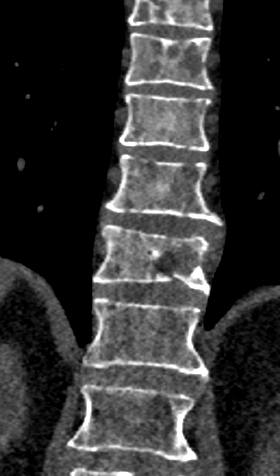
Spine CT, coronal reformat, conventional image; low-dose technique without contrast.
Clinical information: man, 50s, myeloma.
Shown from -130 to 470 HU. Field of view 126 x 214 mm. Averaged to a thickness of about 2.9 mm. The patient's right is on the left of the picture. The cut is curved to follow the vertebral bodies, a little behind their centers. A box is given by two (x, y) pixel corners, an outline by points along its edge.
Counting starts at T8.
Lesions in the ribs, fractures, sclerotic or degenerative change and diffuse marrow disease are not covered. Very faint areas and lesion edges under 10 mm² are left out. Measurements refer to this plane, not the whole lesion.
Vertebrae in view: T8 to L3.
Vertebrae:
T8: (128, 0)-(212, 29); T9: (126, 33)-(210, 88); T10: (120, 93)-(210, 150); T11: (107, 155)-(220, 223); T12: (94, 224)-(210, 293); L1: (83, 298)-(208, 376); L2: (68, 385)-(195, 460); L3: (70, 468)-(132, 475)
Recorded lesions:
Osteolytic lesion, 10 by 5 mm, in 2 parts (size of the first), (137, 2)-(148, 21) and (152, 0)-(166, 19). 18 by 11 mm osteolytic lesion, in 3 parts (size of the first), outline (179, 42) (183, 44) (177, 46) (179, 49) (185, 49) (190, 46) (197, 47) (203, 63) (197, 74) (192, 73) (179, 64) (179, 62) (182, 61) (180, 52) (172, 57) (167, 53) (167, 50) (170, 47), (143, 61)-(160, 77) and (152, 41)-(161, 55). 7 by 4 mm osteolytic lesion, at (134, 124)-(142, 137). 8 by 3 mm osteolytic lesion, in 2 parts (size of the first), (191, 118)-(197, 134) and (185, 103)-(195, 111). 5 by 4 mm osteolytic lesion, at (124, 199)-(132, 208). 10 by 7 mm osteolytic lesion, at (137, 164)-(157, 178). Osteolytic lesion, 9 by 8 mm, at (181, 165)-(199, 181). 7 by 6 mm osteolytic lesion, in 2 parts (size of the first), (107, 264)-(120, 276) and (113, 247)-(123, 255). 21 by 15 mm osteolytic lesion, at (152, 242)-(197, 275). Osteolytic lesion, 19 by 12 mm, at (90, 392)-(129, 419).
Summary: ten osteolytic lesions. The largest measures 21 by 15 mm.